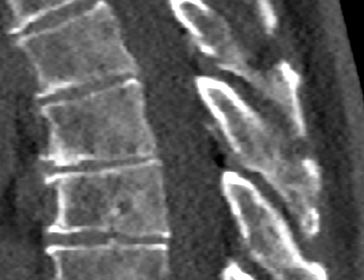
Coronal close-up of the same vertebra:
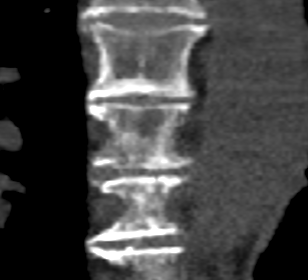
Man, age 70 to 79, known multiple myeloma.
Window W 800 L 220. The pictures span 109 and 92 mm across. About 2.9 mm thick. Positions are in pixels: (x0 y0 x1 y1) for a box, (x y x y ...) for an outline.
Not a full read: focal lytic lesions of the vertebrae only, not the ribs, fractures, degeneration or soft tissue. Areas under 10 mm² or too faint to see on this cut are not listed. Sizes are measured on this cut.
Sagittal and coronal CT close-ups of one vertebra, conventional image; non-contrast, dual-layer spectral CT.
Region: thoracic spine.
Centered on T7. Neighbors in view: T5, T6, T8 and T9.
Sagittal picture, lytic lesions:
Lytic lesion, partly visible, at (22 0 41 11).
Lytic lesion, 14 mm, at (68 179 104 225).
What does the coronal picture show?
Lytic lesion, 8 mm, at (136 111 160 135).